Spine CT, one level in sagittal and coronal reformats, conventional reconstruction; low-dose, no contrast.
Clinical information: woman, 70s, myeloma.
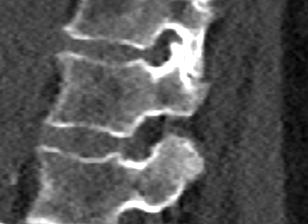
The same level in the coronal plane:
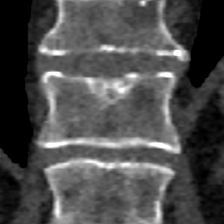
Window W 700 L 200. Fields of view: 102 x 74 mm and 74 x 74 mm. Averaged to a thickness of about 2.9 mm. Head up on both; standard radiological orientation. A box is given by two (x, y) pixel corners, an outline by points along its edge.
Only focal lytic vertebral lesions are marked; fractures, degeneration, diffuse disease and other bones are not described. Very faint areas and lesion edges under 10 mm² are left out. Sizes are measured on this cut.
The pictures show the thoracic and lumbar spine.
The pictures are centered on T12. Also in view: T11 and L1.
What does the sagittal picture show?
- Partly shown focal lytic lesion, at (84, 0)-(123, 20).
- Partly shown focal lytic lesion, at (171, 0)-(185, 20).
- 13 mm focal lytic lesion, outline (95, 67) (101, 67) (104, 76) (110, 76) (117, 81) (123, 90) (120, 98) (115, 99) (103, 90) (101, 81) (94, 80).
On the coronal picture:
Partly shown focal lytic lesion, at (125, 0)-(156, 24).
10 mm focal lytic lesion, at (130, 86)-(158, 110).
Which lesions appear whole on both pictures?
The lesion at (93, 67)-(123, 99) (sagittal) is the one at (130, 86)-(158, 110) (coronal): 10 mm front to back, 9 mm side to side, 11 mm tall.